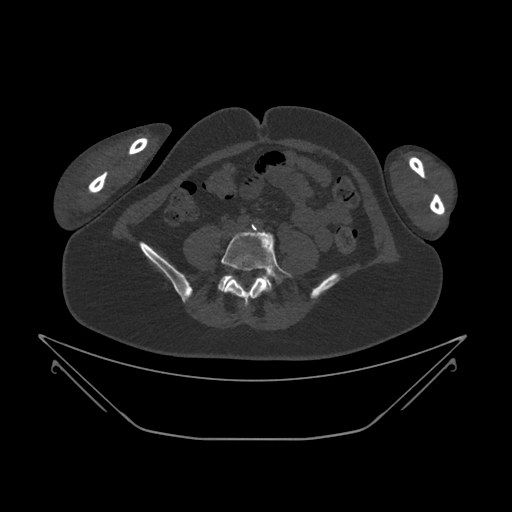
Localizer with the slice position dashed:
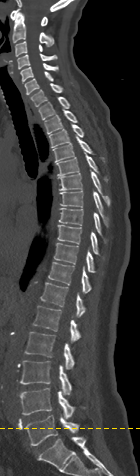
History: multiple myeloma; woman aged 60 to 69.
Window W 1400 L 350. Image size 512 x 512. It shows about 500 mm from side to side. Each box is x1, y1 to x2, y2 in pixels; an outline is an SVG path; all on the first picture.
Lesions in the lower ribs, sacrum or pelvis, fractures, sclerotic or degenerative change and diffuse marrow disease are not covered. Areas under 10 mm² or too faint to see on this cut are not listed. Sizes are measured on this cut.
First image: axial CT slice of the trunk, standard (polyenergetic) image; low-dose, no contrast.
Level: L5.
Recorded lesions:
No lytic lesion is recorded on this cut.